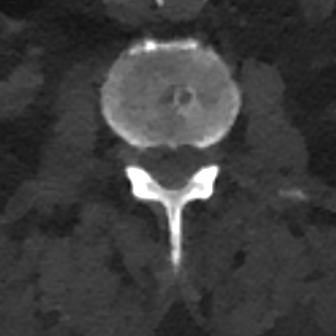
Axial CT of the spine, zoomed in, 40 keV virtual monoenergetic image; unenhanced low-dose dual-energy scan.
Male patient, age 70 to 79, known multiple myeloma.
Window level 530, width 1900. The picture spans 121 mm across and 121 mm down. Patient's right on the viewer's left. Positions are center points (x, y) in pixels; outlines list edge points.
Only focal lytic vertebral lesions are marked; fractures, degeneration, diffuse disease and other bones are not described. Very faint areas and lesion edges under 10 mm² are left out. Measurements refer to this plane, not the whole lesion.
Region: lumbar spine.
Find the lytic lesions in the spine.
0.8 x 0.5 cm focal lytic lesion, at center (165, 94).
Summary: one focal lytic lesion.